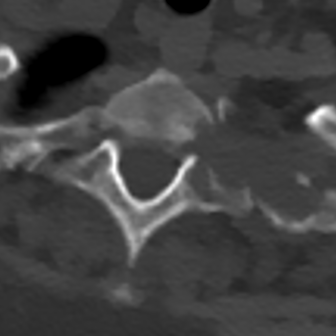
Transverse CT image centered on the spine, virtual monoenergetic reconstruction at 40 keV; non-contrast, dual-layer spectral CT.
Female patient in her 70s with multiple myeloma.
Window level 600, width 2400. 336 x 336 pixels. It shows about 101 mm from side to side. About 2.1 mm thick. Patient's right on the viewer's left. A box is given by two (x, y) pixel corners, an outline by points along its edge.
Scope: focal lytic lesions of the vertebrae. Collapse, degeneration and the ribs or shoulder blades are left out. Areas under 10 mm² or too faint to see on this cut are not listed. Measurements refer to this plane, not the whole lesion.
Thoracic spine.
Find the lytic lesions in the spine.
Focal lytic lesion, 10 x 5 mm, outline (198, 165) (201, 165) (205, 172) (207, 198) (204, 198) (191, 182) (191, 172).
Summary: one focal lytic lesion.